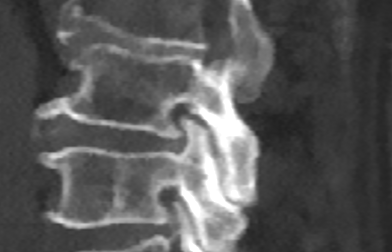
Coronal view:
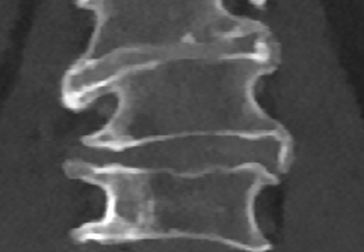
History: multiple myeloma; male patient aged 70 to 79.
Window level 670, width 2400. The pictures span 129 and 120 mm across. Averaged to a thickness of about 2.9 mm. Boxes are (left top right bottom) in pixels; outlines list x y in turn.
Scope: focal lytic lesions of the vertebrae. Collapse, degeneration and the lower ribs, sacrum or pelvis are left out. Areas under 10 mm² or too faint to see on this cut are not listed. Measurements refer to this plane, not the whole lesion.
Sagittal and coronal CT close-ups of one vertebra, virtual monoenergetic reconstruction at 40 keV; low-dose technique without contrast.
The pictures show the lumbar spine.
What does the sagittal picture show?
Partly shown osteolytic lesion, at (80 0 95 14). Osteolytic lesion, 20 by 9 mm, at (93 92 151 122).
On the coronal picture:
Osteolytic lesion, 10 by 8 mm, at (128 114 158 138).
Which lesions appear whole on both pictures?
The lesion at (93 92 151 122) (sagittal) is the one at (128 114 158 138) (coronal): 19 mm front to back, 10 mm side to side, 10 mm tall.